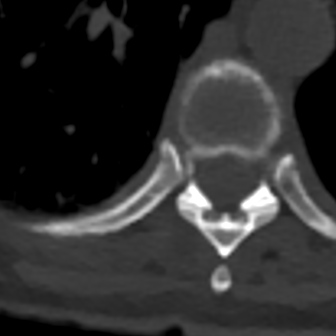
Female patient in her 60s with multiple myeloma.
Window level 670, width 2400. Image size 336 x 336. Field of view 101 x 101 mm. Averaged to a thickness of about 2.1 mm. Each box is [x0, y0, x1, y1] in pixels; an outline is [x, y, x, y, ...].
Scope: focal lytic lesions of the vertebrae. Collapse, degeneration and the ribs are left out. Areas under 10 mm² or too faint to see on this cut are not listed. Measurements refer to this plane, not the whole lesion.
Axial CT slice, enlarged on the vertebra, 40 keV virtual monoenergetic image; unenhanced low-dose dual-energy scan.
The slice lies in the thoracic spine.
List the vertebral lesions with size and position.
No lytic lesion was outlined on this cut.